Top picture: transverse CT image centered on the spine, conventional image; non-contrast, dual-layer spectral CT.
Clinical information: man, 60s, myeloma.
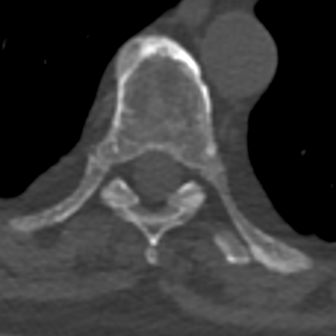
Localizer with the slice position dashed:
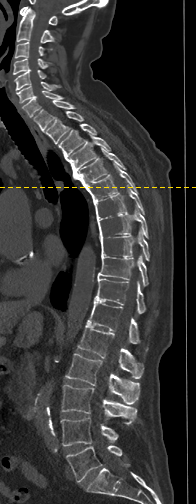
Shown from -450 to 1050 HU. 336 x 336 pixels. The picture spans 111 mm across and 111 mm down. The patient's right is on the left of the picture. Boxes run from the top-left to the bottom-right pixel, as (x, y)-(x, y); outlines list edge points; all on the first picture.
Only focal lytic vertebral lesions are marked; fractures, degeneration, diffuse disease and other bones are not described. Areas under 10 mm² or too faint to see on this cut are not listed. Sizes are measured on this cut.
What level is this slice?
The slice cuts parts of T6 and T7.
Vertebra: (97, 38)-(214, 244).
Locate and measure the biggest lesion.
No lytic lesion is recorded on this cut.